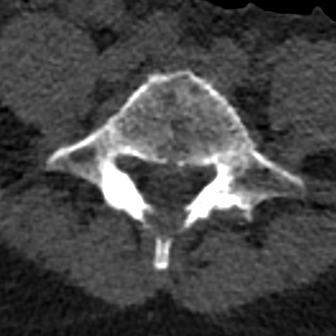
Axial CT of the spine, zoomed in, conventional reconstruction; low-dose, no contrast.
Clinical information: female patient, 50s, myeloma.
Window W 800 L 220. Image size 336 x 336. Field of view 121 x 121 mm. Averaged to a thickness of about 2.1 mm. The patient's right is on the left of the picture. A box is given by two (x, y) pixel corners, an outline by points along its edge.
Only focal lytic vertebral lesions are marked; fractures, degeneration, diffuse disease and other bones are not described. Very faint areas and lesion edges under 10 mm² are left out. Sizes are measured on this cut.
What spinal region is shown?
Lumbar spine.
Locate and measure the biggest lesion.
- 8 x 5 mm lytic lesion, at (171, 120)-(185, 137).